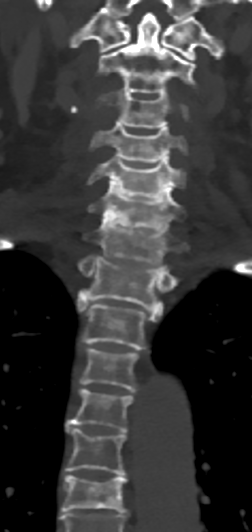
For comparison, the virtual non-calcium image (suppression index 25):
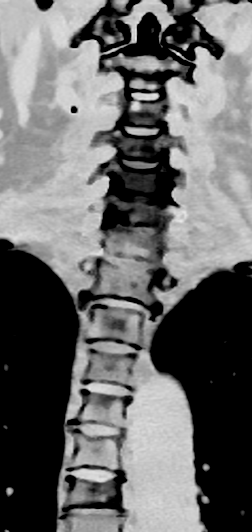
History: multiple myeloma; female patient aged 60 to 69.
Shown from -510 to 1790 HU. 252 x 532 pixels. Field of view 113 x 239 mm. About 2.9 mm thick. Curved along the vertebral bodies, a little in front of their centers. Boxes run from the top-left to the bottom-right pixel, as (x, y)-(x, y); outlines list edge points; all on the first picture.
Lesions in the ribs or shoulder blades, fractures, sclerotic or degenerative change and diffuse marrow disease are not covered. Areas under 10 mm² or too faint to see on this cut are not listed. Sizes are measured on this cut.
Top picture: coronal reconstruction of a spine CT, monoenergetic 40 keV image; low-dose technique without contrast.
Levels shown: C1 to T7.
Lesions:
| Label | Size on this cut | Position |
|---|---|---|
| focal lytic lesion | 1.8 x 0.7 cm | (123, 56)-(162, 71) |
| focal lytic lesion | 0.4 x 0.3 cm | (133, 81)-(142, 87) |
| focal lytic lesion | 0.7 x 0.4 cm | (129, 101)-(139, 115) |
| focal lytic lesion | 1.0 x 0.6 cm | seen as 3 separate areas, of which the first was measured, (88, 316)-(103, 336), (129, 328)-(136, 340) and (128, 317)-(137, 324) |
| focal lytic lesion | 1.1 x 0.6 cm | (115, 360)-(128, 383) |
| focal lytic lesion | 1.0 x 0.7 cm | seen as 2 separate areas, of which the first was measured, (106, 401)-(121, 422) and (84, 403)-(95, 417) |
| focal lytic lesion | 0.6 x 0.4 cm | (73, 491)-(85, 500) |